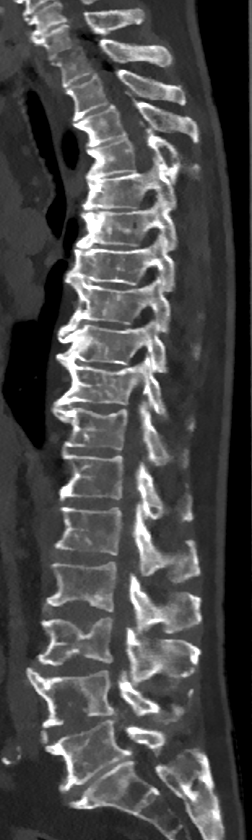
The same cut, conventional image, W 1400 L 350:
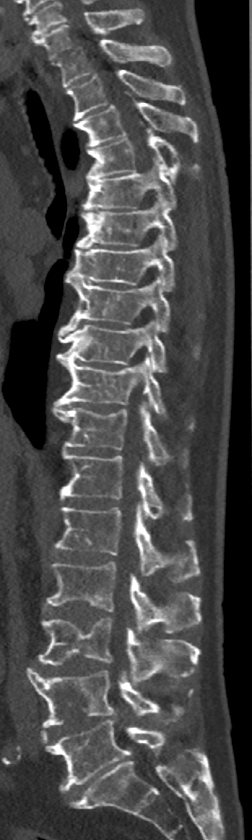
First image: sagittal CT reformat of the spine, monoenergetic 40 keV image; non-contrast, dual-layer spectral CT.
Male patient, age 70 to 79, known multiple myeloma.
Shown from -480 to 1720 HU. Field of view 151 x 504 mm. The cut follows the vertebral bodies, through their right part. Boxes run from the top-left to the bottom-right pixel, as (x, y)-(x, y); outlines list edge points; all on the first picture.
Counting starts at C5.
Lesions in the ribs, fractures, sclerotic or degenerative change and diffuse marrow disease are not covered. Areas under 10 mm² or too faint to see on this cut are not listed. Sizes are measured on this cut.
Vertebrae in view: C5 to L5.
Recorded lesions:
[{"label": "focal osteolytic lesion", "size": "6 by 5 mm", "location": "(129, 302)-(136, 309)"},
{"label": "focal osteolytic lesion", "size": "7 by 5 mm", "location": "(80, 417)-(88, 427)"},
{"label": "focal osteolytic lesion", "size": "14 by 11 mm", "location": "(55, 630)-(75, 649)"},
{"label": "focal osteolytic lesion", "size": "22 by 20 mm", "location": "outline (68, 687) (73, 688) (78, 693) (82, 694) (87, 699) (87, 706) (82, 708) (83, 714) (79, 716) (70, 719) (60, 719) (55, 711) (57, 705) (54, 694) (56, 689) (64, 689)"}]